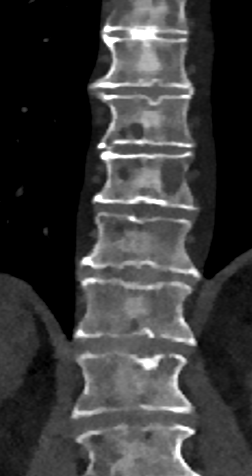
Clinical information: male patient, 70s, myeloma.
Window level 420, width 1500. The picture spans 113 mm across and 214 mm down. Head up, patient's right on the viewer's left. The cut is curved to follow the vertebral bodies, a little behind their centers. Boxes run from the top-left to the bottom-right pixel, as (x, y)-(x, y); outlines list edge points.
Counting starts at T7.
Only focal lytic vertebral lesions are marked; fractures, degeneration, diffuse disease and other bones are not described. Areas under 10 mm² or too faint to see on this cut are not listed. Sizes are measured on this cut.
Coronal reconstruction of a spine CT, monoenergetic 40 keV image; non-contrast, dual-layer spectral CT.
The image shows T7 to L2.
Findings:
Lytic lesion, partly visible, at (111, 0)-(132, 25). Lytic lesion, partly visible, at (165, 0)-(178, 27). 1.1 x 0.7 cm lytic lesion, at (119, 123)-(142, 138). Lytic lesion, 0.7 x 0.5 cm, at (119, 166)-(129, 181). 1.6 x 1.2 cm lytic lesion, at (161, 160)-(186, 195). 0.7 x 0.2 cm lytic lesion, seen as 2 separate areas, of which the first was measured, (128, 224)-(142, 229) and (115, 223)-(123, 231). Lytic lesion, 0.8 x 0.5 cm, at (89, 435)-(105, 445).
In all, seven lytic lesions on this image.